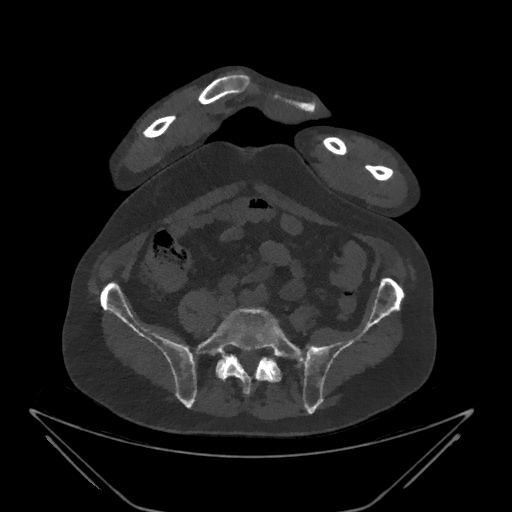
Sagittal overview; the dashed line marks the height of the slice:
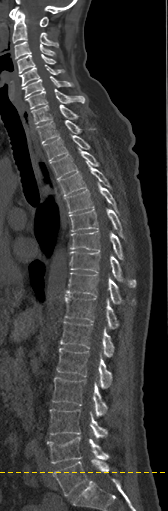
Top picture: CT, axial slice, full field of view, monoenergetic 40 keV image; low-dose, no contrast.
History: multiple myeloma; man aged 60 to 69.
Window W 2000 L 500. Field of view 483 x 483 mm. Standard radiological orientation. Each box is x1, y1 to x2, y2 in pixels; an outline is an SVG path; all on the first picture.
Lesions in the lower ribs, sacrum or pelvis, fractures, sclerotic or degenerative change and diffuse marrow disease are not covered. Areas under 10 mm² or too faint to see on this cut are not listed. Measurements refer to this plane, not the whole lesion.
This is L5.
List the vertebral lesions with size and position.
[{"label": "osteolytic lesion", "size": "6 x 3 mm", "location": "x1=223 y1=333 x2=226 y2=338"},
{"label": "osteolytic lesion", "size": "18 x 11 mm", "location": "x1=241 y1=335 x2=256 y2=346"}]